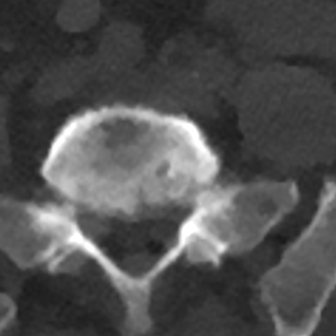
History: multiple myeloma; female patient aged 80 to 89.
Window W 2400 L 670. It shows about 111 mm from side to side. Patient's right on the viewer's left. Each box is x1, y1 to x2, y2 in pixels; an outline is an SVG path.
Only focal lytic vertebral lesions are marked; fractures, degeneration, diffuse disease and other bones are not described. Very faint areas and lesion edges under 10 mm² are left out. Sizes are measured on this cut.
Axial CT slice, enlarged on the vertebra, 40 keV virtual monoenergetic image; low-dose, no contrast.
The slice lies in the lumbar spine.
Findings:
No lytic lesion is recorded on this cut.